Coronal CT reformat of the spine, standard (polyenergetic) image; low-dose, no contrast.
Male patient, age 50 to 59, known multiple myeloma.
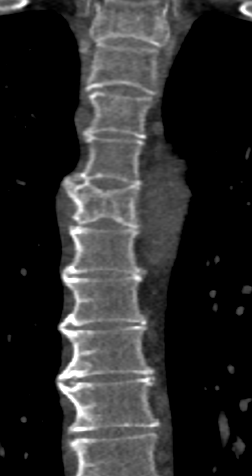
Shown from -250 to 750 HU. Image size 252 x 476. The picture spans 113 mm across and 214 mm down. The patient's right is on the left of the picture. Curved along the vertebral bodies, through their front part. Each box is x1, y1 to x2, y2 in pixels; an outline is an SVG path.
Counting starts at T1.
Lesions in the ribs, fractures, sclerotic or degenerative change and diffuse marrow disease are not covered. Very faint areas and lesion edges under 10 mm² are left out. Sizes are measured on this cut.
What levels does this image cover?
The image shows T1 to T10.
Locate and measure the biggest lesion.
Lytic lesion, 7 by 6 mm, at x1=85 y1=202 x2=100 y2=215.